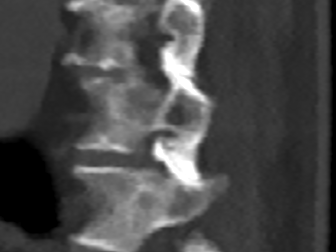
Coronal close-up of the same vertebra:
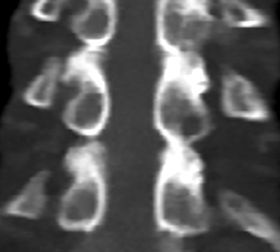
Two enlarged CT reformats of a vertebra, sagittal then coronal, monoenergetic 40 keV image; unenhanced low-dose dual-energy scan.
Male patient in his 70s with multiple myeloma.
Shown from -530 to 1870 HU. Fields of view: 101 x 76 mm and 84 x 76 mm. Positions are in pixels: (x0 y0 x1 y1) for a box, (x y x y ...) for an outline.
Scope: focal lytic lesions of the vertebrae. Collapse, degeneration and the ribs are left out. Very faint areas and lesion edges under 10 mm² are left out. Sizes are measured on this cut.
Thoracic spine.
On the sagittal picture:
6 x 5 mm lytic lesion, at (168 105 184 124).
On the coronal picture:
7 x 5 mm lytic lesion, at (183 115 201 134).
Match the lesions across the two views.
Sagittal (168 105 184 124) matches coronal (183 115 201 134); AP 5 mm, transverse 6 mm, craniocaudal 6 mm.